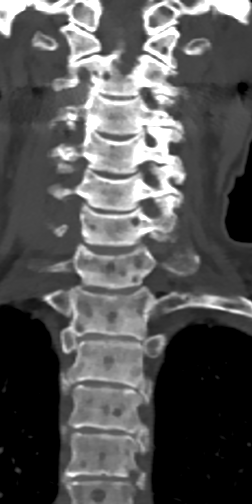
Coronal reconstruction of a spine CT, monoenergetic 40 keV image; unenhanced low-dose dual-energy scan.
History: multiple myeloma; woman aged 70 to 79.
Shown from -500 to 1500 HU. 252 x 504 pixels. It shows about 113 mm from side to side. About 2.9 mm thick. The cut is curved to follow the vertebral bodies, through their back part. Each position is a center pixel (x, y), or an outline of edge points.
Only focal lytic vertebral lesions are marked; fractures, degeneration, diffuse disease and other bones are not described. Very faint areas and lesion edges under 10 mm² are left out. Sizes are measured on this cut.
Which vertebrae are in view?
The image shows C1 to T5.
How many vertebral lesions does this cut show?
Four focal osteolytic lesions.
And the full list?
Focal osteolytic lesion, 9 x 8 mm, at center (123, 64).
Focal osteolytic lesion, 5 x 3 mm, at center (137, 262).
Focal osteolytic lesion, 7 x 4 mm, at center (86, 310).
Focal osteolytic lesion, partly visible, at center (98, 495).